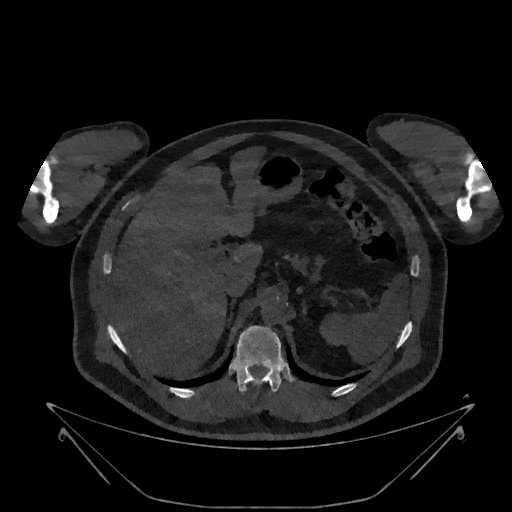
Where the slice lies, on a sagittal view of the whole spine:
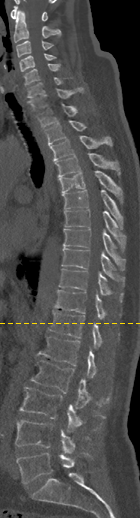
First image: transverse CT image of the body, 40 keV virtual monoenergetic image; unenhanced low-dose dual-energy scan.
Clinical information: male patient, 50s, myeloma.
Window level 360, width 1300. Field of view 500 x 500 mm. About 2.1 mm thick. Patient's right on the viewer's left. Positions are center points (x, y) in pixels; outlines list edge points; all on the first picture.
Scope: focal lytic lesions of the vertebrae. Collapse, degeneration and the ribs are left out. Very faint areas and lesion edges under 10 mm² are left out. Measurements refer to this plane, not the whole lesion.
The slice passes through T12.
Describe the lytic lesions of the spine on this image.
No lytic lesion is recorded on this cut.